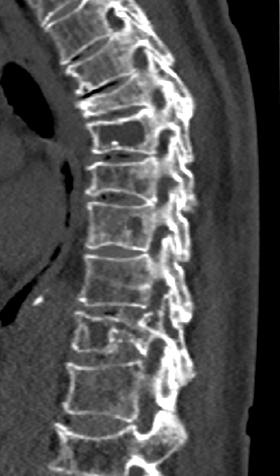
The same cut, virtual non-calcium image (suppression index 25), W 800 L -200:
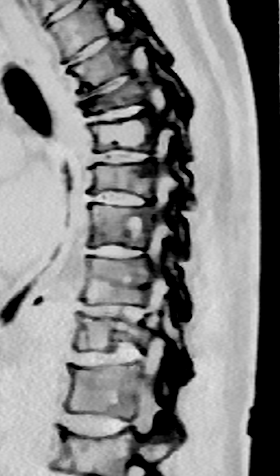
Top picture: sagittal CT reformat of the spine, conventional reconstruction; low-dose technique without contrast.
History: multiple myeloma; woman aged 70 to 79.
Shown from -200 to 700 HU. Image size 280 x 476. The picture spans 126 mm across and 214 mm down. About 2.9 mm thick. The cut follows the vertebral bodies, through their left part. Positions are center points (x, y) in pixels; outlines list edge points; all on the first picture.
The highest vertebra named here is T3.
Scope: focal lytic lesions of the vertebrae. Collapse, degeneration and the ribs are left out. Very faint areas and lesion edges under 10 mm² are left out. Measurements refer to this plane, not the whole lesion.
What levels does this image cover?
Vertebrae in view: T3 to L1.
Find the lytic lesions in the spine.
- Partly shown lytic lesion, at center (48, 7).
- 16 x 12 mm lytic lesion, outline (73, 19) (75, 19) (80, 26) (80, 28) (74, 32) (78, 36) (82, 33) (87, 35) (80, 41) (80, 46) (66, 50) (63, 46) (65, 42) (62, 41) (59, 33) (53, 27).
- 23 x 11 mm lytic lesion, outline (126, 122) (139, 122) (145, 125) (142, 141) (134, 145) (121, 145) (117, 140) (111, 140) (107, 143) (99, 142) (99, 138) (94, 130) (95, 126) (122, 125).
- 9 x 7 mm lytic lesion, in 3 parts (size of the first), center (104, 174), center (122, 176) and center (139, 187).
- 11 x 7 mm lytic lesion, at center (134, 228).
- 11 x 9 mm lytic lesion, outline (91, 278) (106, 282) (108, 284) (108, 292) (95, 299) (89, 297) (88, 288) (90, 286).
- 15 x 10 mm lytic lesion, in 2 parts (size of the first), outline (86, 320) (101, 322) (108, 326) (106, 331) (106, 345) (97, 348) (90, 346) (90, 330) and center (121, 325).
- 5 x 4 mm lytic lesion, at center (112, 397).
- 29 x 17 mm lytic lesion, in 2 parts (size of the first), outline (123, 435) (130, 435) (124, 441) (127, 443) (128, 456) (121, 466) (118, 466) (118, 461) (115, 459) (110, 473) (98, 469) (88, 471) (79, 469) (72, 446) (66, 444) (68, 441) (76, 443) (81, 440) (86, 443) (95, 442) (98, 447) (102, 441) (117, 442) (118, 438) and center (64, 463).
- 6 x 5 mm lytic lesion, at center (161, 451).